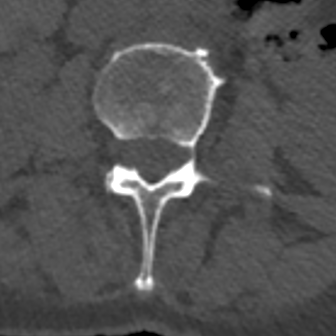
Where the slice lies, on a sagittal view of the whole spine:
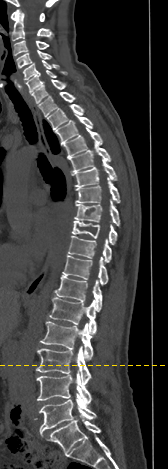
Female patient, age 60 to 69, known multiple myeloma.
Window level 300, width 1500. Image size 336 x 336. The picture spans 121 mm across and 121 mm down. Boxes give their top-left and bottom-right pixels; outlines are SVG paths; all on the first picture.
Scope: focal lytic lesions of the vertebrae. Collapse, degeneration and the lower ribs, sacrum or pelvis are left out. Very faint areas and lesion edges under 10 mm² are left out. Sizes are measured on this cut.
Top picture: spine CT, axial close-up, standard (polyenergetic) image; low-dose technique without contrast.
This is L3.
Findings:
No lytic lesion was outlined on this cut.